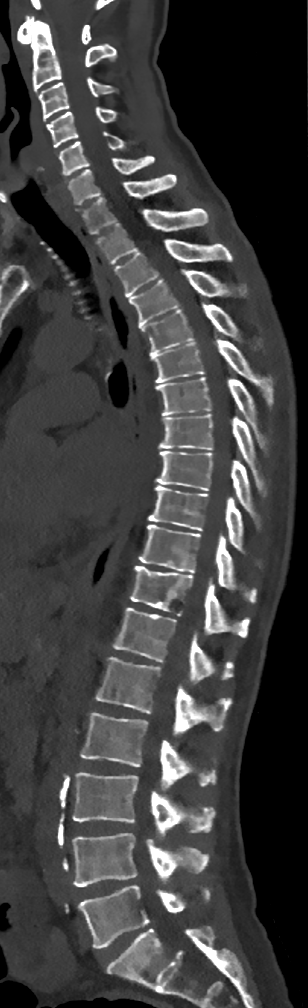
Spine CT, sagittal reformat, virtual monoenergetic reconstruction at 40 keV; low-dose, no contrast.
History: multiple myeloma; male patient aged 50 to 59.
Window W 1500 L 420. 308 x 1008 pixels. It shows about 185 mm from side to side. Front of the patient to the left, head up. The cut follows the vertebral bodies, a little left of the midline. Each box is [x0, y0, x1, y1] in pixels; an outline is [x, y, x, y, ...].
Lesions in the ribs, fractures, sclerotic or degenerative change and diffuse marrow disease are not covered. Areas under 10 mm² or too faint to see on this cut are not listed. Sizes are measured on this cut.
Levels shown: C1 to L5.
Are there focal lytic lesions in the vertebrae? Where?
- 9 x 5 mm lytic lesion, at [39, 53, 47, 66].
- 4 x 3 mm lytic lesion, at [96, 216, 101, 221].
- 10 x 6 mm lytic lesion, at [158, 586, 167, 601].
- 10 x 8 mm lytic lesion, at [170, 598, 182, 613].
- 7 x 5 mm lytic lesion, at [125, 632, 133, 641].
- 6 x 3 mm lytic lesion, at [110, 689, 116, 696].
- 19 x 8 mm lytic lesion, at [128, 895, 141, 924].